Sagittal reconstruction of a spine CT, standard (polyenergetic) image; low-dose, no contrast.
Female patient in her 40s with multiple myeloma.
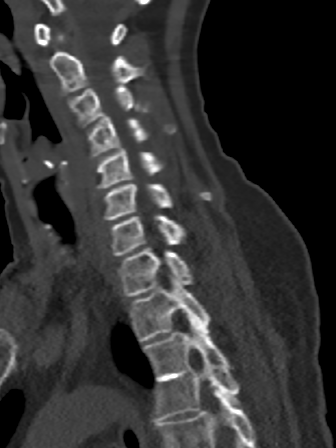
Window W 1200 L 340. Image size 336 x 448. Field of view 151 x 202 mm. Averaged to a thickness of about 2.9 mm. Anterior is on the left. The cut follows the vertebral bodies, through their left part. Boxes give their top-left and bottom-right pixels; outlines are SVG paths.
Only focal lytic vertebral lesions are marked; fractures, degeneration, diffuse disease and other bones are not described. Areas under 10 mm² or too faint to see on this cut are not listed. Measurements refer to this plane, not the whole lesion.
Vertebrae in view: C1 to T5.
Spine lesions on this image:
4 mm focal lytic lesion, at x1=139 y1=255 x2=148 y2=262. 6 mm focal lytic lesion, at x1=145 y1=319 x2=152 y2=331. Focal lytic lesion, 5 mm, at x1=153 y1=295 x2=162 y2=304. 5 mm focal lytic lesion, at x1=157 y1=349 x2=164 y2=360. Focal lytic lesion, partly shown, in 2 parts, x1=176 y1=432 x2=187 y2=447 and x1=198 y1=438 x2=207 y2=447.
In all, five focal lytic lesions on this image.